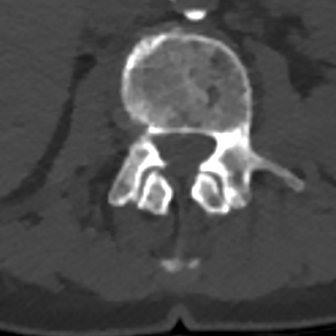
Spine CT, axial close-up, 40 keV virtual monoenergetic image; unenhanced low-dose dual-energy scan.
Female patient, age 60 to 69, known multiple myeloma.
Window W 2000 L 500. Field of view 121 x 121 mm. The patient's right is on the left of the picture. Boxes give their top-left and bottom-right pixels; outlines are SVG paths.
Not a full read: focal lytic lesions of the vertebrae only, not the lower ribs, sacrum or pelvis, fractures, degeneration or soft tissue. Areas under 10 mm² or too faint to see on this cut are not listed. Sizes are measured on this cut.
Region: lumbar spine.
The vertebra's cross-section is at x1=108 y1=30 x2=302 y2=208.
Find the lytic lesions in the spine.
8 by 6 mm lytic lesion, at x1=206 y1=85 x2=221 y2=107. 8 by 6 mm lytic lesion, at x1=211 y1=52 x2=228 y2=72.
Summary: two lytic lesions.